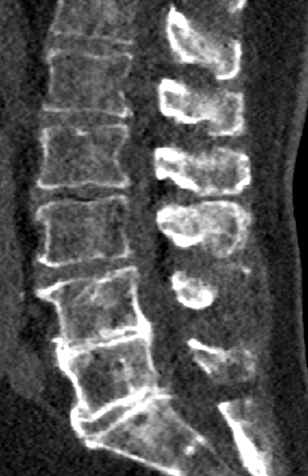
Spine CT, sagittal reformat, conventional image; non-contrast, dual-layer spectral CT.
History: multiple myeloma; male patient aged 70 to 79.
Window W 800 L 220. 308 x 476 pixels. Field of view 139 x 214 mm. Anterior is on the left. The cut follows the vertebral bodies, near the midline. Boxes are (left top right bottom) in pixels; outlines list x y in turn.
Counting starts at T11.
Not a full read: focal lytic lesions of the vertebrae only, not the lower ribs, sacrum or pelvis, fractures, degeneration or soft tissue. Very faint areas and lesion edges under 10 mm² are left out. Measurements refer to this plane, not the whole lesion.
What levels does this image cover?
Levels shown: T11 to L5.
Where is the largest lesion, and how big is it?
Lytic lesion, 23 x 14 mm, at (81 354 111 404); about 20 HU inside.
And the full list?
- Lytic lesion, 6 x 3 mm, at (86 24 93 35).
- Lytic lesion, 9 x 4 mm, at (107 64 124 75).
- Lytic lesion, 6 x 6 mm, at (64 286 76 298).
- Lytic lesion, 8 x 6 mm, at (77 324 93 337).
- Lytic lesion, 21 x 9 mm, at (110 282 130 326); about 50 HU inside.
- Lytic lesion, 23 x 14 mm, at (81 354 111 404); about 20 HU inside.
- Lytic lesion, 4 x 3 mm, at (126 346 132 354).